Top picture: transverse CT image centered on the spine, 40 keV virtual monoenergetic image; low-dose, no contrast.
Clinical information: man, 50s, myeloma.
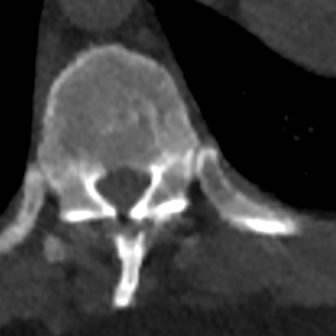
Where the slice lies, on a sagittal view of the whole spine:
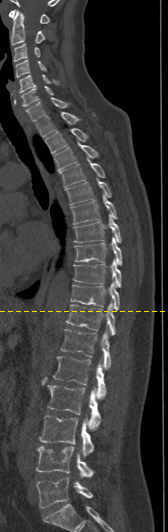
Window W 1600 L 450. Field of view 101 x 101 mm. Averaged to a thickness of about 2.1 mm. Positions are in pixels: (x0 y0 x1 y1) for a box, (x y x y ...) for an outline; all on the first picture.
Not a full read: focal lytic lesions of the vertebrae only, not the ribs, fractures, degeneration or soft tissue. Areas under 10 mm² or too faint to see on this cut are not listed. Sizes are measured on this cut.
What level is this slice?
The slice cuts parts of T10 and T11.
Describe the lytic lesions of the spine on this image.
No lytic lesion was outlined on this cut.